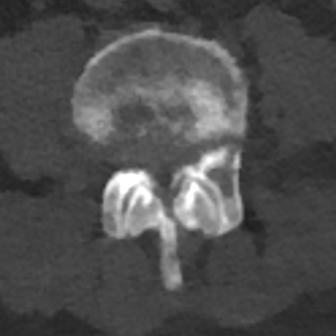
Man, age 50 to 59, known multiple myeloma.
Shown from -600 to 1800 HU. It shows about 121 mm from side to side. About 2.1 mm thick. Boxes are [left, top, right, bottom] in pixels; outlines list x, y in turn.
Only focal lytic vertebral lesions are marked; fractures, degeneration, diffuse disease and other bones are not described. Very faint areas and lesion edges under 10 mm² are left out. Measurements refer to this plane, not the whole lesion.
Axial CT of the spine, zoomed in, 40 keV virtual monoenergetic image; unenhanced low-dose dual-energy scan.
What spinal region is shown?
Region: lumbar spine.
The slice cuts parts of L3 and L4.
L3 lies at [73, 28, 249, 287].
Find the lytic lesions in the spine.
No focal lytic lesion is marked on this image.